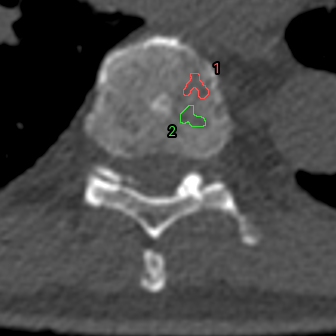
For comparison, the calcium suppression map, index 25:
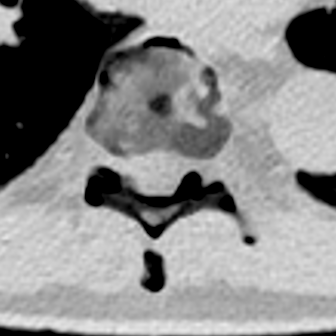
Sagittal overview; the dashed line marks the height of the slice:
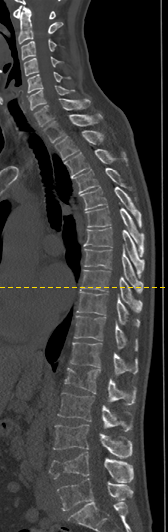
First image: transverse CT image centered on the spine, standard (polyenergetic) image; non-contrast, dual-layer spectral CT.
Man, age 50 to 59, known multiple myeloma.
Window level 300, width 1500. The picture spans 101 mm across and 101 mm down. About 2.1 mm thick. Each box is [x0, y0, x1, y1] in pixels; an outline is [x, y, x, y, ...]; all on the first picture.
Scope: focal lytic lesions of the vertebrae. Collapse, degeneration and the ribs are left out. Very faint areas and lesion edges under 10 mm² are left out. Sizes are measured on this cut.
The slice cuts parts of T8 and T9.
The vertebra's cross-section is at [85, 37, 260, 242].
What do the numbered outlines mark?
1. Osteolytic lesion, 8 by 6 mm, at [184, 74, 207, 97].
2. Osteolytic lesion, 8 by 6 mm, at [181, 106, 204, 125].